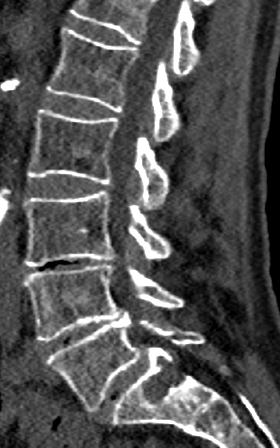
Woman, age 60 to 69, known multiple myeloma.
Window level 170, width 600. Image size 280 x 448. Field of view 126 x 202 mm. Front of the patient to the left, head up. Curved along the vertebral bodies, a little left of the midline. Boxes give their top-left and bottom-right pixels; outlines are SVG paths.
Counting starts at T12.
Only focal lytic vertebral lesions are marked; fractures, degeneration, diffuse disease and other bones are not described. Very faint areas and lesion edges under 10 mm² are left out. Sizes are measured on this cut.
Sagittal reconstruction of a spine CT, conventional image; non-contrast, dual-layer spectral CT.
The image shows T12 to L5.
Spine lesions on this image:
Partly visible focal osteolytic lesion, at x1=90 y1=0 x2=104 y2=10. Focal osteolytic lesion, 8 mm, at x1=75 y1=158 x2=91 y2=172. 20 mm focal osteolytic lesion, at x1=85 y1=202 x2=104 y2=245; mean about 10 HU. Focal osteolytic lesion, 5 mm, at x1=63 y1=307 x2=72 y2=315. 10 mm focal osteolytic lesion, seen as 2 separate areas, of which the first was measured, x1=89 y1=280 x2=106 y2=301 and x1=75 y1=275 x2=84 y2=282; mean about 40 HU.
Total: five focal osteolytic lesions.